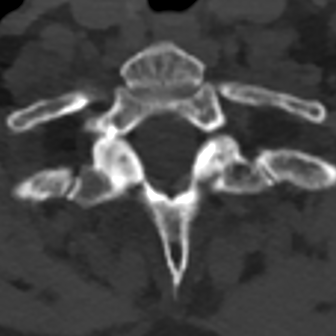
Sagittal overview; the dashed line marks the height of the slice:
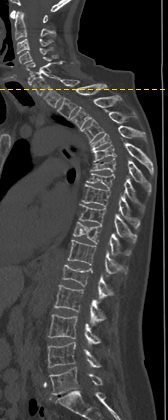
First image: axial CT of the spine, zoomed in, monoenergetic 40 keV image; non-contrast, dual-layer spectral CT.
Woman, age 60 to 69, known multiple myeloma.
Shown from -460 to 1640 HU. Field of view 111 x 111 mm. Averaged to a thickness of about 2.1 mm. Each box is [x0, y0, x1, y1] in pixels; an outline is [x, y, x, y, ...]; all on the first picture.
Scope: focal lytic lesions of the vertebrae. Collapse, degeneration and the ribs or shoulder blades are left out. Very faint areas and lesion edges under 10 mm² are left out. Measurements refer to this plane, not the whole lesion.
The slice cuts parts of C7, T1 and T2.
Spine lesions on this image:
- Osteolytic lesion, 8 by 3 mm, at [165, 56, 178, 78].